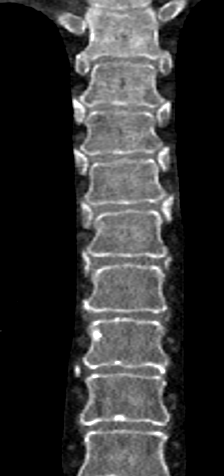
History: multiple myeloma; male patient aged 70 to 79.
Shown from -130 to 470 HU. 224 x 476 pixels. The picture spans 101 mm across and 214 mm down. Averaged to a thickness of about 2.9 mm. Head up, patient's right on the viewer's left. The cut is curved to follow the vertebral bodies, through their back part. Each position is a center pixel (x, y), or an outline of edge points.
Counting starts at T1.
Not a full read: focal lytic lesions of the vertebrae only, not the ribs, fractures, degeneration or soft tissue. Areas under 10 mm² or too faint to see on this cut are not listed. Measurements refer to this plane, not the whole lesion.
Coronal reconstruction of a spine CT, virtual monoenergetic reconstruction at 80 keV; non-contrast, dual-layer spectral CT.
Levels shown: T1 to T10.
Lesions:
7 mm osteolytic lesion, at center (99, 407).
Total: one osteolytic lesion.